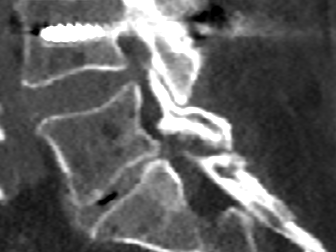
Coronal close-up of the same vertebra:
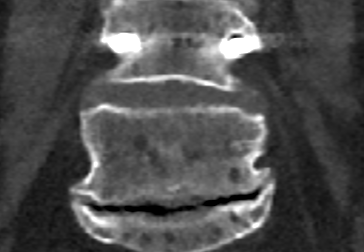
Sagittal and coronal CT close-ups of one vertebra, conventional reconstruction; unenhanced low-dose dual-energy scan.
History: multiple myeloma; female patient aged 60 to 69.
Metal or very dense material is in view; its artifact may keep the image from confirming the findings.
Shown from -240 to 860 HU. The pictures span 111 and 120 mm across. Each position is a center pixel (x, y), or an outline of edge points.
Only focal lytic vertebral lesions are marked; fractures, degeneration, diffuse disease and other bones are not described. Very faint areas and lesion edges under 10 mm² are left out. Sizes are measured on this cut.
Lumbar spine.
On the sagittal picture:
0.4 x 0.3 cm focal lytic lesion, at center (78, 58). 0.6 x 0.5 cm focal lytic lesion, at center (111, 131).
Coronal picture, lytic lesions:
0.6 x 0.5 cm focal lytic lesion, at center (139, 142). 0.6 x 0.4 cm focal lytic lesion, at center (192, 155).
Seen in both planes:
The lesion at center (111, 131) (sagittal) is the one at center (139, 142) (coronal): 5 mm front to back, 5 mm side to side, 5 mm tall.